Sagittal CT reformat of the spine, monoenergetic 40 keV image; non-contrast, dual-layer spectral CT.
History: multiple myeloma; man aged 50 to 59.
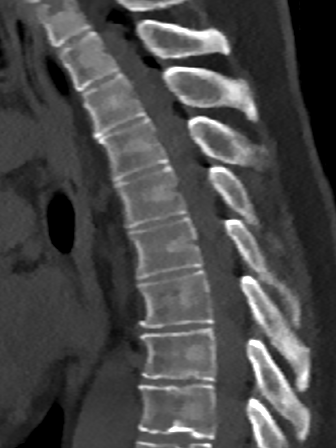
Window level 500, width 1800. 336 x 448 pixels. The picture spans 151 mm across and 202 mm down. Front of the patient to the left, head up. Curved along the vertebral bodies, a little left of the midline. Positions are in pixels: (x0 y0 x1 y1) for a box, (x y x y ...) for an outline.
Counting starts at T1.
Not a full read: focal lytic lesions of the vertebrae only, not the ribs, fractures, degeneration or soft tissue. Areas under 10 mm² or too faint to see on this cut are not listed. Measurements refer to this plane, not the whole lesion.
The image shows T1 to T10.
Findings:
Focal lytic lesion, partly visible, at (43 0 64 13). Focal lytic lesion, 15 by 7 mm, at (206 136 233 155).
In all, two focal lytic lesions on this image.